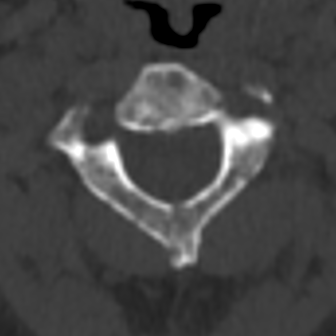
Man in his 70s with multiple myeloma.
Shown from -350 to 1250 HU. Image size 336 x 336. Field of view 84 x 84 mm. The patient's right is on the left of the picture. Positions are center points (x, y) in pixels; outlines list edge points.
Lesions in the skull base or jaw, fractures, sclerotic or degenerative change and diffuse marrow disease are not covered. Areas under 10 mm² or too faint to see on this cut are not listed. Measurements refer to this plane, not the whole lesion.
Transverse CT image centered on the spine, conventional image; unenhanced low-dose dual-energy scan.
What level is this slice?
The slice passes through C2.
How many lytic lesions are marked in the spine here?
No focal lytic lesion is marked on this image.